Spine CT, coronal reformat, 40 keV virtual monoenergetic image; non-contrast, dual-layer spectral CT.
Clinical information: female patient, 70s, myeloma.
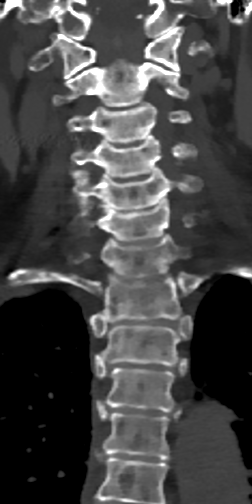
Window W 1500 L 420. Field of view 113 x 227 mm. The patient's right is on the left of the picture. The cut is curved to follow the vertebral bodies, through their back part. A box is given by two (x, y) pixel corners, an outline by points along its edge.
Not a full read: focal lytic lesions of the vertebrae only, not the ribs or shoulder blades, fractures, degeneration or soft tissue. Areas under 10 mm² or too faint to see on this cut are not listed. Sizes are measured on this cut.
Levels shown: C1 to T5.
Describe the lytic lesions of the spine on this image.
- 0.8 x 0.4 cm osteolytic lesion, at (109, 297)-(117, 313).
- 0.6 x 0.5 cm osteolytic lesion, at (135, 434)-(147, 445).
- 0.7 x 0.6 cm osteolytic lesion, at (120, 473)-(133, 487).